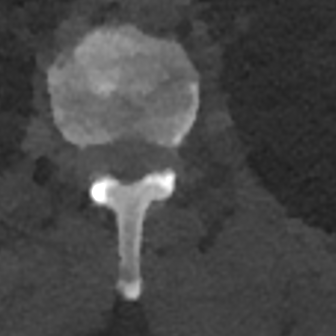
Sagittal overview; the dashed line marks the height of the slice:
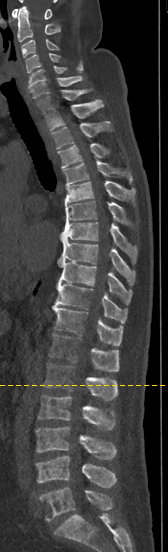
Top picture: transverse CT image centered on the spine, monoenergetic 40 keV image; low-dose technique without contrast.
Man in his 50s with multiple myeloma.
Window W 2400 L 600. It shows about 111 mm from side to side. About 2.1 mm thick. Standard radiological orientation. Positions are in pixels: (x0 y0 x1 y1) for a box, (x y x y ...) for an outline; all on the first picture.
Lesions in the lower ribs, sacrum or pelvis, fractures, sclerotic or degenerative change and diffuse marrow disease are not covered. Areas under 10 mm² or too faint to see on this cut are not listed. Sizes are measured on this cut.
This is L1.
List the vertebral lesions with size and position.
No lytic lesion is recorded on this cut.